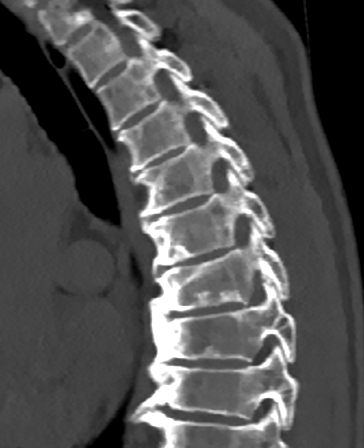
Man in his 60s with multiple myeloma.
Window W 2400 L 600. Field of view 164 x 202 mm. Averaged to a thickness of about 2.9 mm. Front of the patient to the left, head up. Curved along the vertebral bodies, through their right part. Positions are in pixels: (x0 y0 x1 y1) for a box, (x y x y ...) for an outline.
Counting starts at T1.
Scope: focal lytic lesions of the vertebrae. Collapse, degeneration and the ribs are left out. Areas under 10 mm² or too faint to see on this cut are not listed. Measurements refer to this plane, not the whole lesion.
Sagittal reconstruction of a spine CT, monoenergetic 40 keV image; low-dose technique without contrast.
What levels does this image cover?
Vertebrae in view: T1 to T10.
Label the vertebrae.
T1: (38 0 132 44)
T2: (67 10 160 86)
T3: (97 38 191 128)
T4: (118 76 228 171)
T5: (135 121 251 216)
T6: (142 172 273 265)
T7: (151 226 288 313)
T8: (150 281 295 366)
T9: (140 348 297 429)
T10: (140 408 287 447)
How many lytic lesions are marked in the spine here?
One focal osteolytic lesion.
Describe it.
- Focal osteolytic lesion, 5 x 3 mm, at (69 5 78 11).